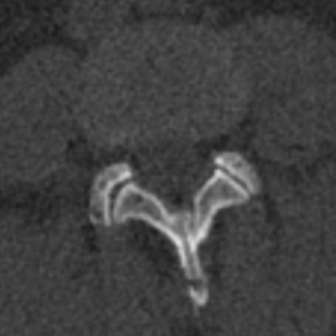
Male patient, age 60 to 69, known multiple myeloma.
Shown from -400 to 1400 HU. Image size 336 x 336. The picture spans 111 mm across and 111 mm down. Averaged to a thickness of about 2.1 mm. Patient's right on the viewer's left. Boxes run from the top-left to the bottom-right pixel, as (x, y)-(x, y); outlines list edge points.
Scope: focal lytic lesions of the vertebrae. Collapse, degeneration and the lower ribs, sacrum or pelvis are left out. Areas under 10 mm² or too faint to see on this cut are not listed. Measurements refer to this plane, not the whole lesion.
Spine CT, axial close-up, standard (polyenergetic) image; low-dose, no contrast.
Lumbar spine.
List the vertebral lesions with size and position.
No lytic lesion is recorded on this cut.